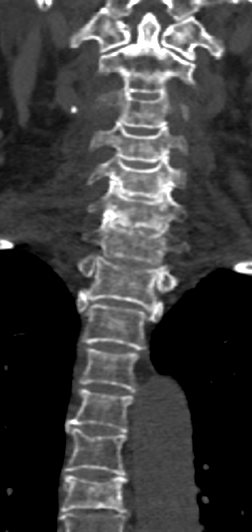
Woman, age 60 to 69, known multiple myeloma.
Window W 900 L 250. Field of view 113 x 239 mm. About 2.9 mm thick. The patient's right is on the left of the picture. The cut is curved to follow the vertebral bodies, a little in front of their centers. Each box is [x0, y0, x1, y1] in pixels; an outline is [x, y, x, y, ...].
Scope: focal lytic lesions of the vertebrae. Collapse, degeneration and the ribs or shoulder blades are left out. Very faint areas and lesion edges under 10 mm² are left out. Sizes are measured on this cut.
Spine CT, coronal reformat, conventional reconstruction; unenhanced low-dose dual-energy scan.
The image shows C1 to T7.
Levels:
C1: [69, 9, 224, 59]
C2: [99, 14, 195, 93]
C3: [116, 93, 187, 128]
C4: [91, 123, 185, 163]
C5: [88, 157, 185, 197]
C6: [88, 185, 185, 229]
C7: [95, 217, 188, 265]
T1: [86, 260, 158, 307]
T2: [82, 304, 145, 349]
T3: [80, 349, 137, 389]
T4: [69, 389, 132, 430]
T5: [65, 428, 124, 474]
T6: [61, 476, 125, 511]
T7: [61, 514, 124, 531]
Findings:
Focal lytic lesion, 18 mm, at [123, 56, 162, 71]; attenuation near 60 HU. 4 mm focal lytic lesion, at [133, 81, 142, 87]. Focal lytic lesion, 7 mm, at [129, 101, 139, 115]. 10 mm focal lytic lesion, seen as 3 separate areas, of which the first was measured, [88, 316, 103, 336], [129, 328, 136, 340] and [128, 317, 137, 324]; attenuation near 80 HU. 11 mm focal lytic lesion, at [115, 360, 128, 383]; attenuation near 80 HU. Focal lytic lesion, 10 mm, seen as 2 separate areas, of which the first was measured, [106, 401, 121, 422] and [84, 403, 95, 417]; attenuation near 80 HU. Focal lytic lesion, 6 mm, at [73, 491, 85, 500].
Summary: seven focal lytic lesions. The largest measures 18 mm.